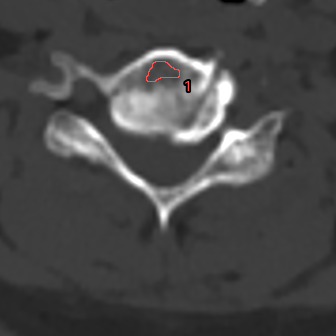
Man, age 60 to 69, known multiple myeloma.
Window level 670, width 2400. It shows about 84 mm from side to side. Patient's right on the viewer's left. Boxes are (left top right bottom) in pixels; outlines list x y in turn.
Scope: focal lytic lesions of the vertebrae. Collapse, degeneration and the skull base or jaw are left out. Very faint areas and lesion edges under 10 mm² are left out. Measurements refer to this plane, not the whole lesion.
Axial CT slice, enlarged on the vertebra, monoenergetic 40 keV image; non-contrast, dual-layer spectral CT.
Region: cervical spine.
Levels in the slice: C5 and C6.
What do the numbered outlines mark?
1. Lytic lesion, 8 x 4 mm, outline (156 62 166 63 177 70 178 75 148 80).